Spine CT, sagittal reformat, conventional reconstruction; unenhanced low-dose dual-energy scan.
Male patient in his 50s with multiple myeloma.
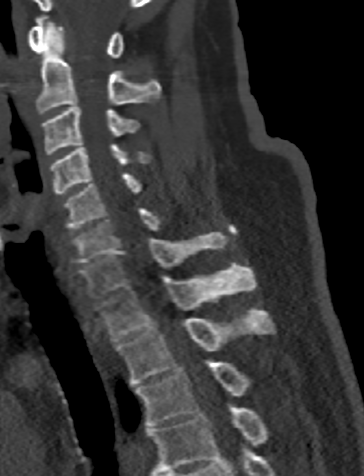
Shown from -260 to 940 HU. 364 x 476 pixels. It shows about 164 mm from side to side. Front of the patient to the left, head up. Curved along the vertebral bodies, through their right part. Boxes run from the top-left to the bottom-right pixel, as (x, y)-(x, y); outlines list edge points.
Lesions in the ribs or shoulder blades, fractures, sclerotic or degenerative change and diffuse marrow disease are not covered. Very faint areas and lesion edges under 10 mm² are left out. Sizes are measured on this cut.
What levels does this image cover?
The image shows C1 to T5.
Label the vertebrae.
C1: (30, 16)-(122, 56)
C2: (36, 26)-(161, 112)
C3: (43, 106)-(139, 153)
C4: (51, 145)-(150, 193)
C5: (64, 173)-(141, 228)
C6: (73, 208)-(159, 263)
C7: (80, 232)-(226, 297)
T1: (99, 264)-(256, 340)
T2: (116, 309)-(274, 385)
T3: (136, 362)-(250, 425)
T4: (147, 406)-(267, 475)
T5: (163, 449)-(274, 475)
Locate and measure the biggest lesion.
- Focal lytic lesion, 8 by 2 mm, at (60, 165)-(65, 182).